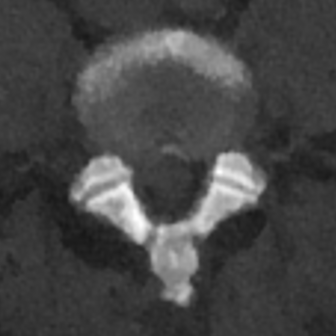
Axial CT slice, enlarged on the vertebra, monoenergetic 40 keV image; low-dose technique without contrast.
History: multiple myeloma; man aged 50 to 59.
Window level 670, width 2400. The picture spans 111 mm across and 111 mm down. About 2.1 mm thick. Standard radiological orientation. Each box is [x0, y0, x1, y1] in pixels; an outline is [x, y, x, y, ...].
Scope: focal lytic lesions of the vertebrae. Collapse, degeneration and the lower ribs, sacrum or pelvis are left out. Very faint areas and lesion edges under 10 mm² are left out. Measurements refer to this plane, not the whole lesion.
Region: lumbar spine.
The vertebra's cross-section is at [83, 29, 254, 303].
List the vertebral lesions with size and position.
No lytic lesion is recorded on this cut.